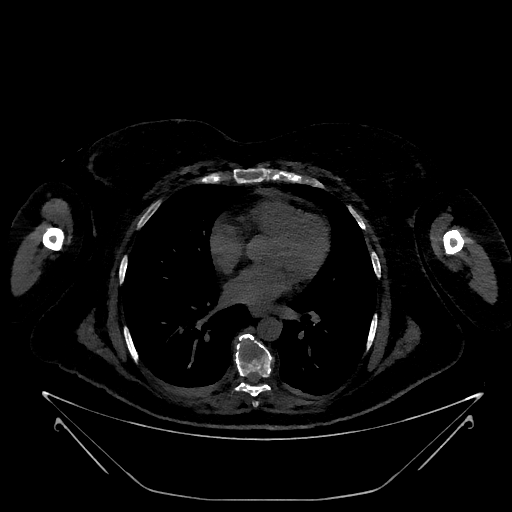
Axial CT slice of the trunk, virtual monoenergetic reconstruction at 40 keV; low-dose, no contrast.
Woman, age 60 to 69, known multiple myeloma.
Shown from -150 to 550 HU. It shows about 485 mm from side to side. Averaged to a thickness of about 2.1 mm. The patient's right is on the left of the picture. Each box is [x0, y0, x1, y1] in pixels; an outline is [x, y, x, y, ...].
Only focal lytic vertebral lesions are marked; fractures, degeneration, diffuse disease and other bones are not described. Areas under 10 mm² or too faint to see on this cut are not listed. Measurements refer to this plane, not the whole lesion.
The slice lies in the thoracic spine.
This is T7.
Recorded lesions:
26 mm osteolytic lesion, outline [247, 338, 252, 340, 260, 348, 264, 350, 264, 353, 260, 355, 259, 358, 256, 357, 249, 362, 243, 361, 239, 358, 240, 341, 242, 339].
Total: one osteolytic lesion.